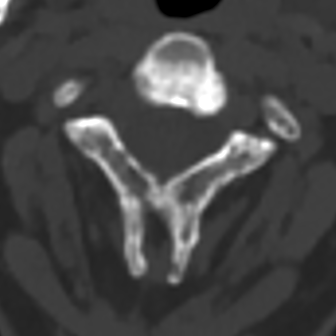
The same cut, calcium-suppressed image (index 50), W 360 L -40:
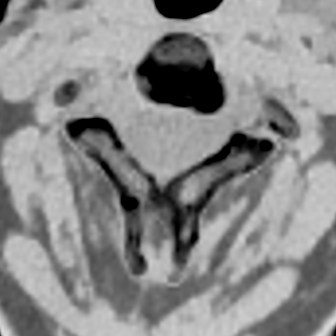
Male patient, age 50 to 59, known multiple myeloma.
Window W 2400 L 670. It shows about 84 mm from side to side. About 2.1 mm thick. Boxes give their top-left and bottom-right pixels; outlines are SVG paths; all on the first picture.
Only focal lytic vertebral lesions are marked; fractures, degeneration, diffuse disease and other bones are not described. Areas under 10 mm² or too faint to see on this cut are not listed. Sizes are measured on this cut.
Top picture: transverse CT image centered on the spine, virtual monoenergetic reconstruction at 40 keV; low-dose, no contrast.
The slice passes through C2.
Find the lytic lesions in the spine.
No focal lytic lesion is marked on this image.